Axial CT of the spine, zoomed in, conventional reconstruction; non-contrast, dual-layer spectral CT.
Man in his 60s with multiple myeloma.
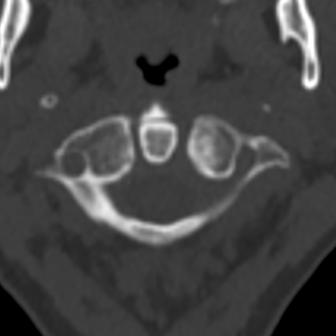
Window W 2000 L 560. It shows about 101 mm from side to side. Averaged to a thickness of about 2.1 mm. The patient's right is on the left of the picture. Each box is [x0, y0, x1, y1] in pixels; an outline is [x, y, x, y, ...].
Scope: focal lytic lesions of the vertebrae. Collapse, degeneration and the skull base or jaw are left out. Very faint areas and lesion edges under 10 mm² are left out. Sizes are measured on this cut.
The slice cuts parts of C1 and C2.
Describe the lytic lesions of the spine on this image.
No lytic lesion is recorded on this cut.